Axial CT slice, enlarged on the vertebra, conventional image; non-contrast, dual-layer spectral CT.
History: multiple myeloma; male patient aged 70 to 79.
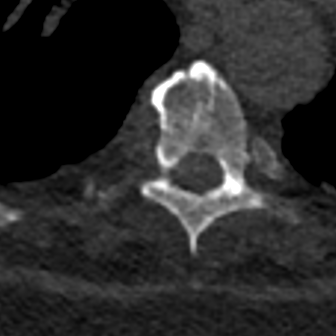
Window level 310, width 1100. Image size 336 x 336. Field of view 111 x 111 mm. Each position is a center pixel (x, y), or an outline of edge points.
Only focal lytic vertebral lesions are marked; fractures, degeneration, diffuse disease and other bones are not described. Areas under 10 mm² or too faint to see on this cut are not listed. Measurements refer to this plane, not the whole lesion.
The slice lies in the thoracic spine.
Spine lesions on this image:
| Finding | Size | Location |
|---|---|---|
| osteolytic lesion | 10 mm | center (179, 95) |